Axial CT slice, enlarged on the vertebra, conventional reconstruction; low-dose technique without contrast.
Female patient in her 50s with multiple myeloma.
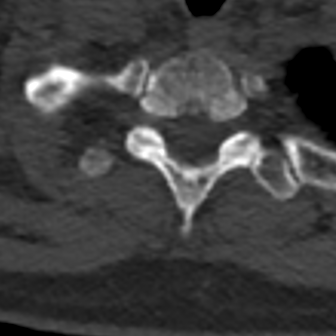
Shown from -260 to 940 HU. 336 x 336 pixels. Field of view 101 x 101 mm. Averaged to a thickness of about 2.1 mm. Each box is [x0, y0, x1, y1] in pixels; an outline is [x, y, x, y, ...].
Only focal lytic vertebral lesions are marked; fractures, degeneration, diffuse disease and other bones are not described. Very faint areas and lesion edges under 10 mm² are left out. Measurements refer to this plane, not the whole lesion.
Thoracic spine.
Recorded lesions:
No lytic lesion is recorded on this cut.